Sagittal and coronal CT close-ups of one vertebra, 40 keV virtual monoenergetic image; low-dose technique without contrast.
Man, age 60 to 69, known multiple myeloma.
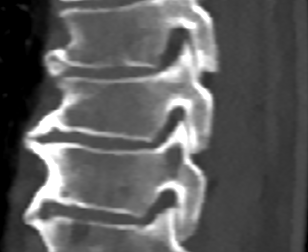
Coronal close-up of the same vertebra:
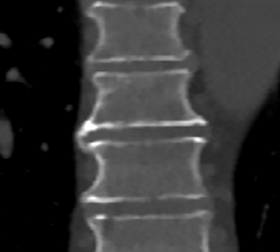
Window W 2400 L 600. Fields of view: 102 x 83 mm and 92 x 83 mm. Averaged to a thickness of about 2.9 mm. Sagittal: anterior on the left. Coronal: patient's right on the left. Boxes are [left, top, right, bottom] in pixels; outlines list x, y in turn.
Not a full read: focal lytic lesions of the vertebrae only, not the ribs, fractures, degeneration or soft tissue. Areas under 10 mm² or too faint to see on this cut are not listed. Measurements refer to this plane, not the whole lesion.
The pictures show the thoracic spine.
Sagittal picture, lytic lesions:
[{"label": "focal lytic lesion", "size": "9 by 6 mm", "location": "[69, 221, 87, 244]"}]
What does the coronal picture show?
[{"label": "focal lytic lesion", "size": "5 by 2 mm", "location": "[105, 216, 112, 230]"}]
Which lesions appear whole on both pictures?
Sagittal [69, 221, 87, 244] matches coronal [105, 216, 112, 230]; AP 6 mm, transverse 2 mm, craniocaudal 8 mm.